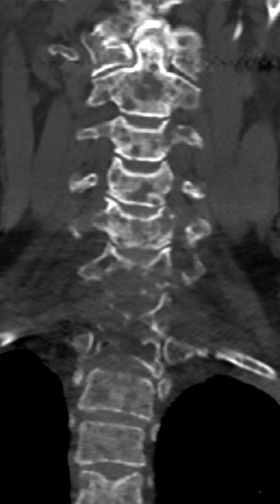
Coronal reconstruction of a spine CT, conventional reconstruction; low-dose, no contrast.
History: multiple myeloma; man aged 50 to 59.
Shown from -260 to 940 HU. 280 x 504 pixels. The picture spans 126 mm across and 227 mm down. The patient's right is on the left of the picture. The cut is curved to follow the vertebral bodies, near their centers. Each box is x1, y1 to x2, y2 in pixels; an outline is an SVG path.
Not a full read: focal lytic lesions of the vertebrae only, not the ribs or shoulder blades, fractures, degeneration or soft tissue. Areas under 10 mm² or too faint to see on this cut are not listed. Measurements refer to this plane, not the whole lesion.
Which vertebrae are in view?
Levels shown: C1 to T4.
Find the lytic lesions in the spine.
- 6 by 5 mm lytic lesion, at x1=124 y1=97 x2=134 y2=109.
- 13 by 12 mm lytic lesion, at x1=135 y1=74 x2=162 y2=99.
- 11 by 5 mm lytic lesion, at x1=163 y1=122 x2=175 y2=145.
- 11 by 6 mm lytic lesion, at x1=131 y1=182 x2=152 y2=200.
- 5 by 4 mm lytic lesion, at x1=132 y1=221 x2=140 y2=232.
- 8 by 6 mm lytic lesion, at x1=159 y1=214 x2=175 y2=229.
- 63 by 49 mm lytic lesion, in 5 parts (size of the first), outline M160 260L166 262L164 274L169 279L153 282L161 293L147 297L157 303L138 316L155 333L140 341L155 346L153 362L133 358L151 376L99 367L85 373L82 365L92 355L93 333L83 331L68 342L53 343L49 323L68 316L62 308L100 290L96 282L115 269L138 268L142 278L150 280L146 276Z, x1=122 y1=392 x2=136 y2=412, x1=55 y1=352 x2=79 y2=364, x1=95 y1=391 x2=107 y2=401 and x1=36 y1=354 x2=53 y2=359.
- 7 by 3 mm lytic lesion, at x1=95 y1=445 x2=109 y2=451.
- Partly shown lytic lesion, in 2 parts, x1=124 y1=486 x2=134 y2=503 and x1=80 y1=479 x2=88 y2=488.